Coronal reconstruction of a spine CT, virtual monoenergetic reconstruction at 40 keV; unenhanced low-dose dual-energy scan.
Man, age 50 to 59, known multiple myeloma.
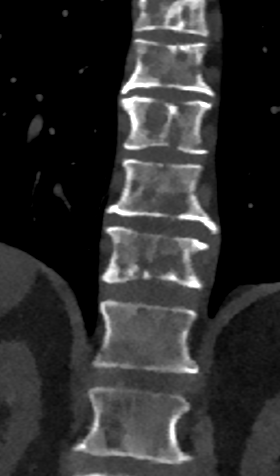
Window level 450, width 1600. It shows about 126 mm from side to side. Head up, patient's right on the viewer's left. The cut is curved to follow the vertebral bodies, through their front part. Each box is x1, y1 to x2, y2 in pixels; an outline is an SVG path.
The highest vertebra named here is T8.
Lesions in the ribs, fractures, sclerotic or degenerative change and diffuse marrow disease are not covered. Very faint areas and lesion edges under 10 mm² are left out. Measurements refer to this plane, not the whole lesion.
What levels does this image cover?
Levels shown: T8 to L2.
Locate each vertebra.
T8: x1=135 y1=0 x2=206 y2=34
T9: x1=122 y1=39 x2=212 y2=93
T10: x1=122 y1=97 x2=210 y2=152
T11: x1=107 y1=160 x2=217 y2=231
T12: x1=103 y1=227 x2=208 y2=287
L1: x1=94 y1=300 x2=197 y2=372
L2: x1=78 y1=388 x2=189 y2=463
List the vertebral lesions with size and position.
- Partly shown focal osteolytic lesion, in 2 parts, x1=146 y1=0 x2=173 y2=24 and x1=180 y1=6 x2=190 y2=21.
- 1.3 x 0.9 cm focal osteolytic lesion, in 3 parts (size of the first), x1=142 y1=46 x2=166 y2=65, x1=187 y1=65 x2=197 y2=74 and x1=177 y1=53 x2=186 y2=60.
- 1.6 x 1.0 cm focal osteolytic lesion, in 3 parts (size of the first), x1=144 y1=104 x2=167 y2=138, x1=168 y1=119 x2=181 y2=148 and x1=178 y1=104 x2=188 y2=112.
- 0.5 x 0.3 cm focal osteolytic lesion, at x1=131 y1=181 x2=138 y2=191.
- 1.5 x 1.0 cm focal osteolytic lesion, in 2 parts (size of the first), x1=157 y1=193 x2=186 y2=214 and x1=142 y1=184 x2=156 y2=204.
- 2.4 x 1.8 cm focal osteolytic lesion, in 2 parts (size of the first), outline M161 238L171 239L178 243L177 246H165L160 252L165 255H175L180 251V262L184 267V274L181 276L174 270H170L153 277L145 269L142 274L135 275L140 270L136 263L137 258L143 255L151 262L155 256L157 242Z and x1=133 y1=236 x2=152 y2=252.
- 1.7 x 1.0 cm focal osteolytic lesion, in 2 parts (size of the first), x1=101 y1=414 x2=123 y2=447 and x1=112 y1=404 x2=121 y2=412.